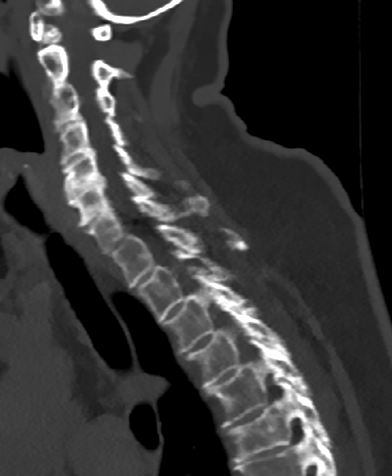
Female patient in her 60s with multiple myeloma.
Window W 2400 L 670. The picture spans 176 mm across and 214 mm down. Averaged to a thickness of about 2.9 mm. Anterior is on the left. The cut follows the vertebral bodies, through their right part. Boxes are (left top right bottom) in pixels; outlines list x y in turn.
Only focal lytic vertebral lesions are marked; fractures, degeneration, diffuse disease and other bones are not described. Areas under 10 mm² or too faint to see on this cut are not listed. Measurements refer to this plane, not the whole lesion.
Sagittal reconstruction of a spine CT, monoenergetic 40 keV image; low-dose, no contrast.
Vertebrae in view: C1 to T7.
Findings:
0.4 x 0.3 cm osteolytic lesion, at (46 60 54 68). 0.5 x 0.4 cm osteolytic lesion, at (61 91 70 102). 1.0 x 0.6 cm osteolytic lesion, at (149 292 168 310). 0.6 x 0.4 cm osteolytic lesion, at (160 272 170 285). 0.5 x 0.3 cm osteolytic lesion, at (230 384 241 391). 1.0 x 0.6 cm osteolytic lesion, at (245 434 267 448).
In all, six osteolytic lesions on this image.